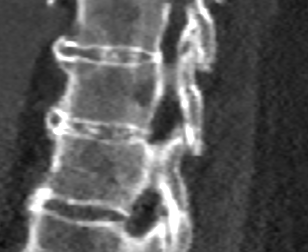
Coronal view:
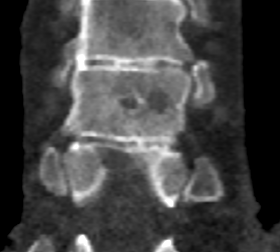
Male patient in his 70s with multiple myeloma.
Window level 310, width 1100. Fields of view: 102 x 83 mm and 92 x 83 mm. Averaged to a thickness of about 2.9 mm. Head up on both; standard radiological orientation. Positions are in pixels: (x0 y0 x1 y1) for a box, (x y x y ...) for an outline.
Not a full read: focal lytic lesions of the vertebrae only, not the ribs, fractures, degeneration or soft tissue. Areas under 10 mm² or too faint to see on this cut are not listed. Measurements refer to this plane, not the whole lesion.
Two enlarged CT reformats of a vertebra, sagittal then coronal, standard (polyenergetic) image; unenhanced low-dose dual-energy scan.
Region: thoracic spine.
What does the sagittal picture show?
- Partly shown focal lytic lesion, at (98 0 138 18).
- 9 x 6 mm focal lytic lesion, at (133 80 153 106).
- 7 x 4 mm focal lytic lesion, at (80 143 96 163).
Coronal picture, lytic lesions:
- 9 x 7 mm focal lytic lesion, at (147 89 168 113).
- 10 x 8 mm focal lytic lesion, at (102 151 128 179).
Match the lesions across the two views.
Sagittal (133 80 153 106) matches coronal (147 89 168 113); AP 7 mm, transverse 7 mm, craniocaudal 9 mm.